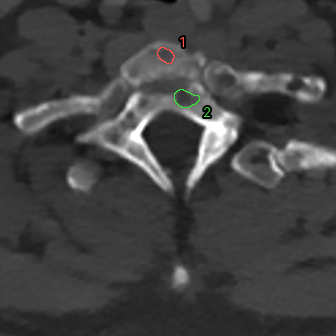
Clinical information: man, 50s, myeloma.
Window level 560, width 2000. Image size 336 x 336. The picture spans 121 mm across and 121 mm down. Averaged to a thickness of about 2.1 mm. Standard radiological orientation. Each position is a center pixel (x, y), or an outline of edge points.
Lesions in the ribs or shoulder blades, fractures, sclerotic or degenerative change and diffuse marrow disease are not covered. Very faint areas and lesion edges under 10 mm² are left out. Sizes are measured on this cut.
Transverse CT image centered on the spine, monoenergetic 40 keV image; low-dose, no contrast.
Cervical and thoracic spine.
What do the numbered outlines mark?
1. 6 x 4 mm lytic lesion, at center (165, 55).
2. 9 x 6 mm lytic lesion, at center (186, 98).